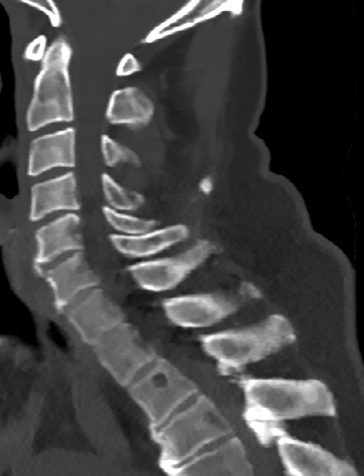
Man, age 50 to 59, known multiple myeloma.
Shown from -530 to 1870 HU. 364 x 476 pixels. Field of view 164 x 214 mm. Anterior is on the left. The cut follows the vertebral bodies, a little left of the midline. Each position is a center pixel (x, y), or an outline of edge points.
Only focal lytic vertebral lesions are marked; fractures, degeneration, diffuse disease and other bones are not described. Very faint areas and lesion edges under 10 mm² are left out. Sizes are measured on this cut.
Spine CT, sagittal reformat, monoenergetic 40 keV image; unenhanced low-dose dual-energy scan.
Levels shown: C1 to T4.
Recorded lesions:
Lytic lesion, 0.7 x 0.6 cm, at center (160, 380). 0.9 x 0.5 cm lytic lesion, at center (213, 418).
Summary: two lytic lesions. Largest: 0.9 x 0.5 cm.